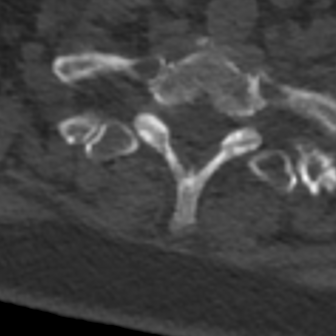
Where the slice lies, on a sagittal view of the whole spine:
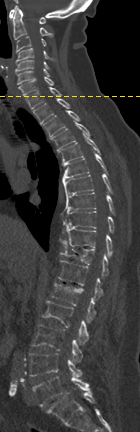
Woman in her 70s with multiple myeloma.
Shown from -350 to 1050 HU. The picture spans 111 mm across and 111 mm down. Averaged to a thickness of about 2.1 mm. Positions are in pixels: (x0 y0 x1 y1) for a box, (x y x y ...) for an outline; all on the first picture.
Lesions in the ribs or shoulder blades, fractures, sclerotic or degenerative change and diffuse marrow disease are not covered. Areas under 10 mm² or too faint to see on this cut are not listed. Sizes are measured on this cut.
First image: axial CT slice, enlarged on the vertebra, conventional image; low-dose, no contrast.
Levels in the slice: T1 and T2.
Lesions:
No focal lytic lesion is marked on this image.